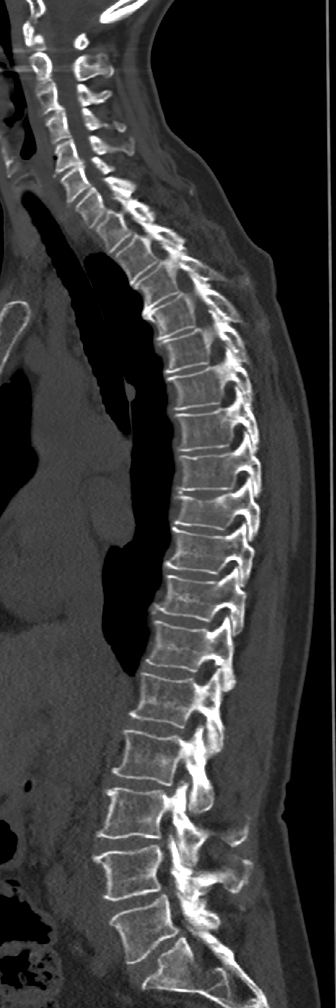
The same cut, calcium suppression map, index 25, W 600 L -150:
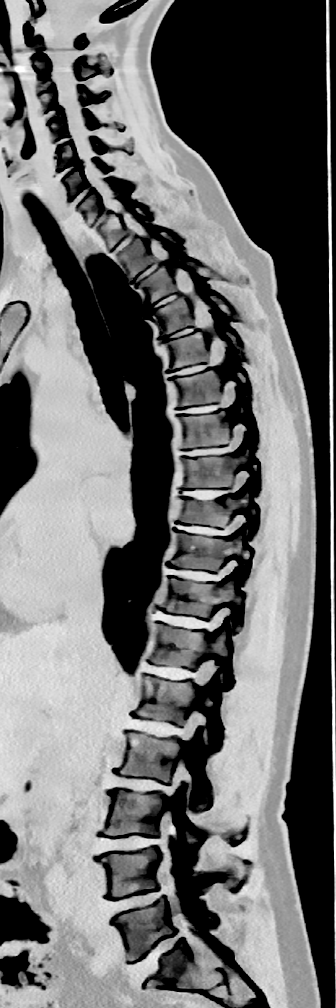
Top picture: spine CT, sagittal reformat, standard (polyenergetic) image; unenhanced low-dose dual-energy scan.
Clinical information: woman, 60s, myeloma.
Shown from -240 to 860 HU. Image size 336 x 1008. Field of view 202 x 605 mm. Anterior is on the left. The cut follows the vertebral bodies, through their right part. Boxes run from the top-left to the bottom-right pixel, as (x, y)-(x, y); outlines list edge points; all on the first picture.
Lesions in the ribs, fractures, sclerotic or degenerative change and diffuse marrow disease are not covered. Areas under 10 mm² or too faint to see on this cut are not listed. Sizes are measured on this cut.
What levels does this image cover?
Levels shown: C1 to L5.
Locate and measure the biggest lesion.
1.0 x 0.6 cm osteolytic lesion, at (137, 797)-(147, 813).
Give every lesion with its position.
0.5 x 0.4 cm osteolytic lesion, at (41, 94)-(47, 100).
0.6 x 0.3 cm osteolytic lesion, at (88, 217)-(93, 224).
0.8 x 0.6 cm osteolytic lesion, at (108, 217)-(120, 227).
0.6 x 0.3 cm osteolytic lesion, at (122, 256)-(130, 262).
0.8 x 0.3 cm osteolytic lesion, at (147, 681)-(152, 693).
0.8 x 0.4 cm osteolytic lesion, at (157, 683)-(165, 696).
0.6 x 0.4 cm osteolytic lesion, at (132, 736)-(139, 745).
1.0 x 0.6 cm osteolytic lesion, at (137, 797)-(147, 813).